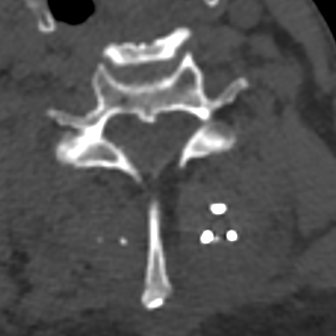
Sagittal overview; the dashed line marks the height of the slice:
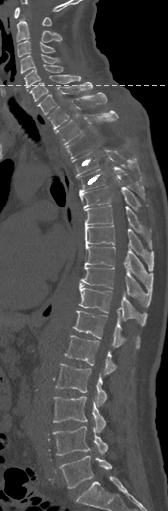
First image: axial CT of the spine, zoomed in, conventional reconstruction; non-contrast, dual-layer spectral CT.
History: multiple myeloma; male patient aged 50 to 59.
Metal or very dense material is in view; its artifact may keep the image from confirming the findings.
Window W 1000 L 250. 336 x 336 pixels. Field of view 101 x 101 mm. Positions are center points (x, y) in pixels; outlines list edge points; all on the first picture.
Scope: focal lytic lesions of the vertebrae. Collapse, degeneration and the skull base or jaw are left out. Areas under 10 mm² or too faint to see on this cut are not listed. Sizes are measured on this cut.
The slice cuts parts of C5, C6 and C7.
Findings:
No lytic lesion is recorded on this cut.